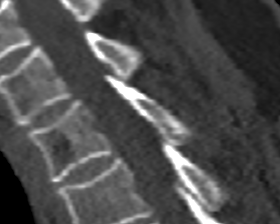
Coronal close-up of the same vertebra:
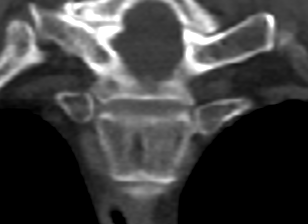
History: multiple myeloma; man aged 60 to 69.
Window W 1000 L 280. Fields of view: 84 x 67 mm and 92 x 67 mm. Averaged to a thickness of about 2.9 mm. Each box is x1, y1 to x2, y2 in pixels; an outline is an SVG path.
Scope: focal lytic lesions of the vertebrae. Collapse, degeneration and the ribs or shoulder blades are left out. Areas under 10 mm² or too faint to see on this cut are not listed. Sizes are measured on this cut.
Spine CT, one level in sagittal and coronal reformats, standard (polyenergetic) image; low-dose technique without contrast.
The pictures show the cervical and thoracic spine.
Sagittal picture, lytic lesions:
0.9 x 0.6 cm osteolytic lesion, at x1=53 y1=135 x2=73 y2=165.
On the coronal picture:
- 0.9 x 0.5 cm osteolytic lesion, at x1=129 y1=134 x2=144 y2=164.
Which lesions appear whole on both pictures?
The lesion at x1=53 y1=135 x2=73 y2=165 (sagittal) is the one at x1=129 y1=134 x2=144 y2=164 (coronal): 6 mm front to back, 5 mm side to side, 9 mm tall.